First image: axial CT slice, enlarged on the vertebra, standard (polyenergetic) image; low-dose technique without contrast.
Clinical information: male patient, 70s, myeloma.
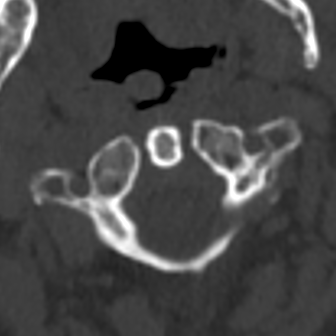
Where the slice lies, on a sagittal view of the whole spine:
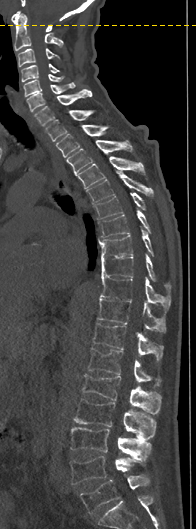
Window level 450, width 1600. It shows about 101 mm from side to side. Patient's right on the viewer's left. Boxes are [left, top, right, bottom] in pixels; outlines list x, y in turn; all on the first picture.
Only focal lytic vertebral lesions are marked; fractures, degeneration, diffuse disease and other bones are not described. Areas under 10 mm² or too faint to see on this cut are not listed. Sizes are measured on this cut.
The slice cuts parts of C1 and C2.
Spine lesions on this image:
No focal lytic lesion is marked on this image.